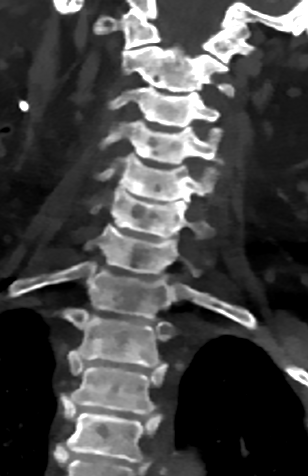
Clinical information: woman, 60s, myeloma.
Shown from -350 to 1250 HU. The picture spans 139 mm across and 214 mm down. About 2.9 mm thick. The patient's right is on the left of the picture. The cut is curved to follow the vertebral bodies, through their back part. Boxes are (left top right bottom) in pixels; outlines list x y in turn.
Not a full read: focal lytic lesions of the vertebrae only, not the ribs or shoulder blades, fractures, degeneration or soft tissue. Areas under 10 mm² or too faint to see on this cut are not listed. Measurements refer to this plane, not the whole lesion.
Spine CT, coronal reformat, monoenergetic 40 keV image; non-contrast, dual-layer spectral CT.
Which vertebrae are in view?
The image shows C1 to T5.
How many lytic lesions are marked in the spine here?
Five lytic lesions.
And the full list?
- 5 by 4 mm lytic lesion, at (148 138 157 147).
- 7 by 6 mm lytic lesion, at (132 204 144 218).
- 11 by 6 mm lytic lesion, at (130 249 148 267).
- 8 by 5 mm lytic lesion, at (154 286 166 303).
- 6 by 5 mm lytic lesion, at (95 424 108 437).